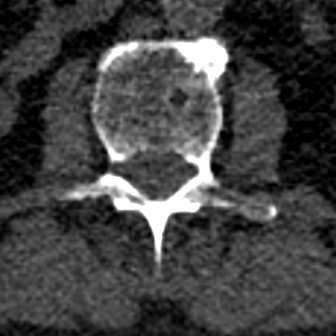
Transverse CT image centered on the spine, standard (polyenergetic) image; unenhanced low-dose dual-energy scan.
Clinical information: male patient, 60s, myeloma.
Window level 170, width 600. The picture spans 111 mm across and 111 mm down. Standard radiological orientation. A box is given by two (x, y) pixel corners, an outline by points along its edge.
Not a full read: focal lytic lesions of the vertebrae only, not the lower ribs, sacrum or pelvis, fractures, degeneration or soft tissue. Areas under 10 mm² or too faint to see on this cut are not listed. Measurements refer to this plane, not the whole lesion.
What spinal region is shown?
Region: lumbar spine.
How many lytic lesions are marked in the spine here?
One focal lytic lesion.
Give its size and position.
6 x 5 mm focal lytic lesion, at (171, 89)-(186, 106).